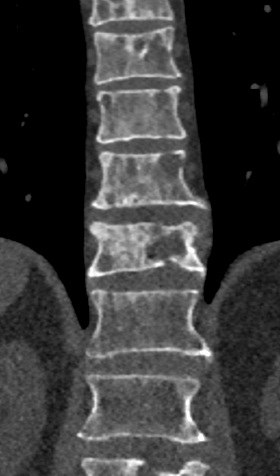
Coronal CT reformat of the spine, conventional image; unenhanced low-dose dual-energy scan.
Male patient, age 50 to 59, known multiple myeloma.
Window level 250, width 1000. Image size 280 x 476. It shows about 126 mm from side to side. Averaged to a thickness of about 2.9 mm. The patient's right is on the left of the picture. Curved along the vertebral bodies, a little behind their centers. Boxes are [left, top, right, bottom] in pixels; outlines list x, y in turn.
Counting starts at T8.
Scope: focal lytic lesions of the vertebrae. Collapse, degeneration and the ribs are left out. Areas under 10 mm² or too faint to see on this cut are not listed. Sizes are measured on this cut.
Levels shown: T8 to L3.
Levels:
T8: [90, 0, 172, 25]; T9: [94, 26, 180, 83]; T10: [97, 87, 186, 143]; T11: [92, 151, 206, 208]; T12: [88, 221, 204, 276]; L1: [86, 290, 211, 357]; L2: [77, 374, 204, 443]; L3: [81, 458, 208, 475]
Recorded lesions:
[{"label": "lytic lesion", "size": "partly shown", "location": "[97, 0, 109, 18]"},
{"label": "lytic lesion", "size": "4 mm", "location": "[115, 8, 123, 16]"},
{"label": "lytic lesion", "size": "16 mm", "location": "in 2 parts (size of the first), [145, 36, 169, 71] and [134, 39, 145, 49]"},
{"label": "lytic lesion", "size": "7 mm", "location": "[101, 94, 111, 109]"},
{"label": "lytic lesion", "size": "12 mm", "location": "[155, 91, 171, 116]"},
{"label": "lytic lesion", "size": "5 mm", "location": "[105, 194, 115, 203]"},
{"label": "lytic lesion", "size": "8 mm", "location": "[126, 158, 135, 174]"},
{"label": "lytic lesion", "size": "12 mm", "location": "[158, 153, 184, 178]"},
{"label": "lytic lesion", "size": "6 mm", "location": "[171, 187, 182, 197]"},
{"label": "lytic lesion", "size": "8 mm", "location": "[98, 255, 113, 270]"},
{"label": "lytic lesion", "size": "18 mm", "location": "[147, 234, 185, 258]"},
{"label": "lytic lesion", "size": "10 mm", "location": "[166, 306, 187, 320]"},
{"label": "lytic lesion", "size": "10 mm", "location": "[101, 400, 123, 408]"},
{"label": "lytic lesion", "size": "partly shown", "location": "[136, 466, 155, 475]"}]